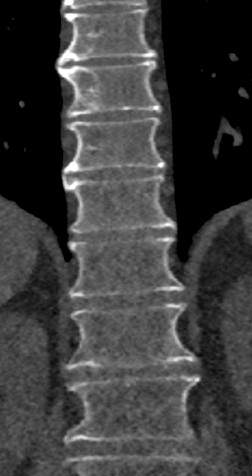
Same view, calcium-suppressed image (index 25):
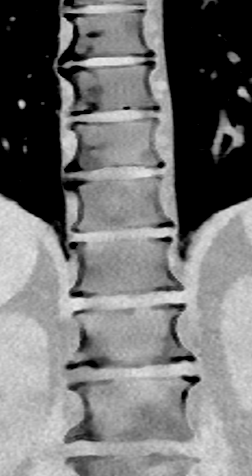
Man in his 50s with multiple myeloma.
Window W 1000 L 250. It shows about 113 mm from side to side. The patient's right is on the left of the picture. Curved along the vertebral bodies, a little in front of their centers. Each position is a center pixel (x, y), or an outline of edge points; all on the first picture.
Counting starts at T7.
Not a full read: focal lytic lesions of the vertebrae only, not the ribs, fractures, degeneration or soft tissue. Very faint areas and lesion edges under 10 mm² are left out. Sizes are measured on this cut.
First image: coronal reconstruction of a spine CT, conventional reconstruction; low-dose, no contrast.
The image shows T7 to L3.
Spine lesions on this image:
No lytic lesion was outlined on this cut.